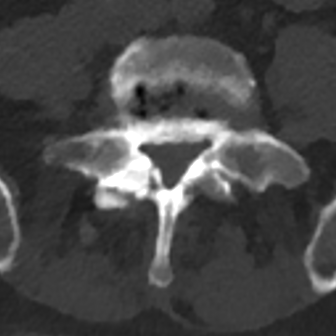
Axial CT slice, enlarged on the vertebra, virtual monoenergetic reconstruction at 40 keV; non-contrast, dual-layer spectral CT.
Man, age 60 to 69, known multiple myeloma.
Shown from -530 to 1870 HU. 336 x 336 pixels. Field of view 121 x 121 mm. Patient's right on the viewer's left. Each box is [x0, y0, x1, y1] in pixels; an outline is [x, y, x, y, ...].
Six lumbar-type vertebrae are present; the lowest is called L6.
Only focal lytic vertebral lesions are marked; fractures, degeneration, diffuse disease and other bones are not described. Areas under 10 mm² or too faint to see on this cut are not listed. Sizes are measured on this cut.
Region: lumbar spine.
Findings:
No lytic lesion is recorded on this cut.